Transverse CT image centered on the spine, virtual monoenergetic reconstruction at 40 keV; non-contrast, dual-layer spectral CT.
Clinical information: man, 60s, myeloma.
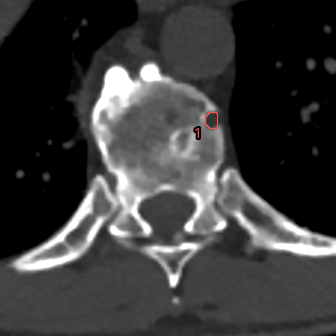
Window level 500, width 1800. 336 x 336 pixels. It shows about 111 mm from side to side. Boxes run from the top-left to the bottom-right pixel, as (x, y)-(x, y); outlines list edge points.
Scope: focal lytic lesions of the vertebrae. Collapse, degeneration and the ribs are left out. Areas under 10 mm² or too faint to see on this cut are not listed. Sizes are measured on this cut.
Thoracic spine.
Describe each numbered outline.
1. Focal lytic lesion, 5 mm, at (206, 113)-(216, 127).